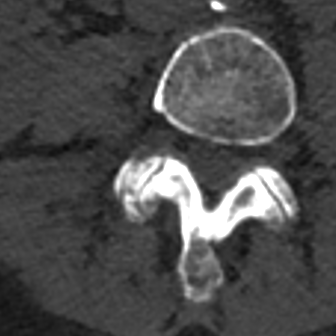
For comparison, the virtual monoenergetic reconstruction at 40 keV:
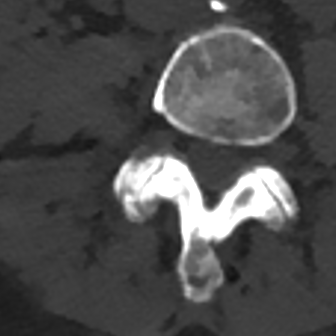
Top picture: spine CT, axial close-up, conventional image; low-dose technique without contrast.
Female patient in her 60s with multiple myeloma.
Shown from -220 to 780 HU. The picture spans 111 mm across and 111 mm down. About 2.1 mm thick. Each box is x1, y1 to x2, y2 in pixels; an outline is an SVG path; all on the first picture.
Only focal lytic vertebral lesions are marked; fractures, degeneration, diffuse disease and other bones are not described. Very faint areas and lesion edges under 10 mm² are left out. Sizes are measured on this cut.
Region: lumbar spine.
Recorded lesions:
| Label | Size on this cut | Position |
|---|---|---|
| lytic lesion | 6 x 3 mm | x1=189 y1=276 x2=207 y2=286 |
| lytic lesion | 8 x 6 mm | x1=267 y1=98 x2=287 y2=122 |